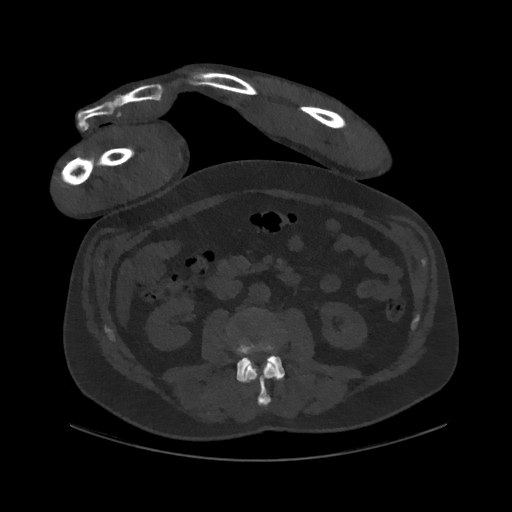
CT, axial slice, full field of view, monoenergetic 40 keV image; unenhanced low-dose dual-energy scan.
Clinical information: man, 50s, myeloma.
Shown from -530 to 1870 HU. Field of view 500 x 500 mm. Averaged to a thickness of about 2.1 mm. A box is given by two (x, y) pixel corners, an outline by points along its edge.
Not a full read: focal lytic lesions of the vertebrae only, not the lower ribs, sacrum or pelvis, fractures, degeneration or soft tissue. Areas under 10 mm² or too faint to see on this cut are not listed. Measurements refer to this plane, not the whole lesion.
Region: lumbar spine.
The slice cuts parts of L2 and L3.
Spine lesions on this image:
No focal lytic lesion is marked on this image.